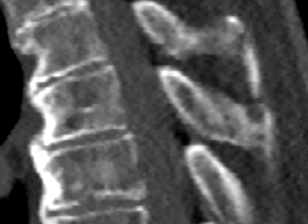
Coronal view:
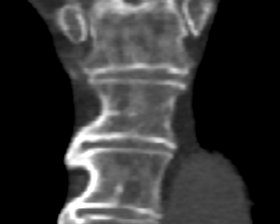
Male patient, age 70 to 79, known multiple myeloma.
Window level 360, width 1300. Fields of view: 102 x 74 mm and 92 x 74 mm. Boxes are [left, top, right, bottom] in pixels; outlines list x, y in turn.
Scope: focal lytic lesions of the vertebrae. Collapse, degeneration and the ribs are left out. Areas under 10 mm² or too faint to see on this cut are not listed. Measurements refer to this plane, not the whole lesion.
Spine CT, one level in sagittal and coronal reformats, conventional image; non-contrast, dual-layer spectral CT.
The pictures show the thoracic spine.
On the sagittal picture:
Osteolytic lesion, partly visible, at [16, 0, 35, 14].
Osteolytic lesion, 5 x 4 mm, at [66, 115, 80, 128].
Osteolytic lesion, 10 x 8 mm, at [70, 82, 97, 106]; mean about 80 HU.
Osteolytic lesion, 9 x 5 mm, at [117, 169, 142, 188].
Osteolytic lesion, partly visible, at [128, 213, 139, 223].
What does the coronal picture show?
- Osteolytic lesion, 7 x 4 mm, at [147, 16, 163, 33].
- Osteolytic lesion, 8 x 5 mm, at [114, 85, 128, 109].
- Osteolytic lesion, 8 x 6 mm, seen as 2 separate areas, of which the first was measured, [123, 181, 140, 202] and [150, 160, 159, 174].
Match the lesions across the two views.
Sagittal [70, 82, 97, 106] matches coronal [114, 85, 128, 109]; AP 9 mm, transverse 5 mm, craniocaudal 8 mm.